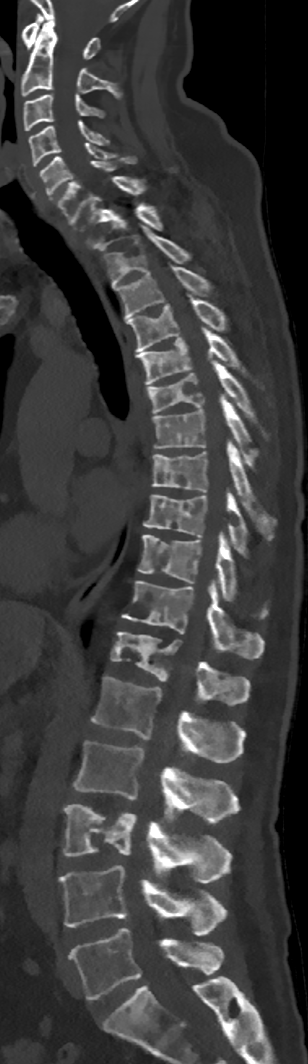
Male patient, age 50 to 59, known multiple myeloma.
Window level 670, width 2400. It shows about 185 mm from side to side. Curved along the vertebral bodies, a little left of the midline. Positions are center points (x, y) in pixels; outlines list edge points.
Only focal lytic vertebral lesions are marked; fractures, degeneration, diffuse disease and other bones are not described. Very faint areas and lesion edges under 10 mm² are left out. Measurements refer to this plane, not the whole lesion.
Spine CT, sagittal reformat, 40 keV virtual monoenergetic image; low-dose technique without contrast.
Vertebrae in view: C1 to L5.
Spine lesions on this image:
- Focal osteolytic lesion, 11 x 9 mm, at center (39, 65).
- Focal osteolytic lesion, 9 x 5 mm, at center (46, 143).
- Focal osteolytic lesion, 18 x 10 mm, seen as 5 separate areas, of which the first was measured, center (125, 248), outline (79, 189) (85, 190) (87, 193) (87, 197) (78, 203) (73, 214) (69, 216) (64, 205) (65, 201) (73, 197), center (87, 219), center (112, 235) and center (102, 204).
- Focal osteolytic lesion, 10 x 5 mm, at center (112, 265).
- Focal osteolytic lesion, 5 x 3 mm, at center (155, 335).
- Focal osteolytic lesion, 6 x 3 mm, at center (172, 329).
- Focal osteolytic lesion, 12 x 7 mm, at center (165, 397).
- Focal osteolytic lesion, 11 x 8 mm, at center (191, 388).
- Focal osteolytic lesion, 6 x 3 mm, at center (202, 436).
- Focal osteolytic lesion, 8 x 6 mm, seen as 2 separate areas, of which the first was measured, center (180, 480) and center (160, 477).
- Focal osteolytic lesion, 10 x 6 mm, seen as 3 separate areas, of which the first was measured, center (196, 507), center (173, 523) and center (160, 519).
- Focal osteolytic lesion, 9 x 6 mm, at center (232, 519).
- Focal osteolytic lesion, 12 x 6 mm, at center (161, 562).
- Focal osteolytic lesion, 19 x 11 mm, at center (140, 605).
- Focal osteolytic lesion, 5 x 3 mm, at center (179, 623).
- Focal osteolytic lesion, 12 x 8 mm, at center (130, 655).
- Focal osteolytic lesion, 14 x 9 mm, seen as 2 separate areas, of which the first was measured, center (160, 660) and center (162, 645).
- Focal osteolytic lesion, 17 x 10 mm, seen as 2 separate areas, of which the first was measured, center (102, 841) and center (105, 822).
- Focal osteolytic lesion, 4 x 4 mm, at center (120, 842).
- Focal osteolytic lesion, 17 x 7 mm, at center (112, 897).